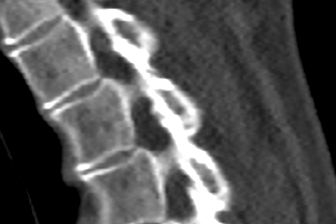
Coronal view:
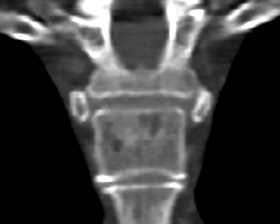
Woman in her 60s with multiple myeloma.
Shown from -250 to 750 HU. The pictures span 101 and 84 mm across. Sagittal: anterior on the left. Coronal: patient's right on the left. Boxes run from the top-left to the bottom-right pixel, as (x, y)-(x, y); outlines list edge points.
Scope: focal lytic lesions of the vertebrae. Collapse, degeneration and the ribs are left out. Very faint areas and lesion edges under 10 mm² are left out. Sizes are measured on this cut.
Sagittal and coronal CT close-ups of one vertebra, standard (polyenergetic) image; unenhanced low-dose dual-energy scan.
Region: thoracic spine.
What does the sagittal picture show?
Focal osteolytic lesion, 10 mm, outline (79, 109) (87, 110) (92, 121) (104, 121) (108, 126) (101, 126) (91, 134) (83, 134) (77, 122).
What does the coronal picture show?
Focal osteolytic lesion, 9 mm, at (104, 123)-(122, 152). 6 mm focal osteolytic lesion, at (140, 114)-(159, 131).
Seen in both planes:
The lesion at (77, 109)-(108, 134) (sagittal) is the one at (104, 123)-(122, 152) (coronal): 9 mm front to back, 6 mm side to side, 9 mm tall.